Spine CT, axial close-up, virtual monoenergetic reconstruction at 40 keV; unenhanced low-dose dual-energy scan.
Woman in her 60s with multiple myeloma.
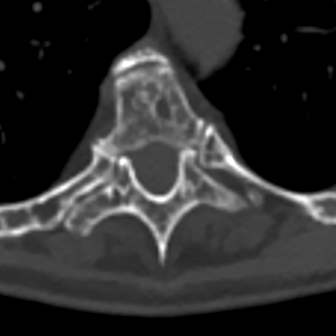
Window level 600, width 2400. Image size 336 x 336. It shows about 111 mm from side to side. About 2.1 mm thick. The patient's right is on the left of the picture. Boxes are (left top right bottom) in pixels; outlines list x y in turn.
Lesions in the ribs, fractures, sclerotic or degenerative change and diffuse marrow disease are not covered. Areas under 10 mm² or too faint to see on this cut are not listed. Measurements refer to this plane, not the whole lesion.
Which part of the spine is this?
The slice lies in the thoracic spine.
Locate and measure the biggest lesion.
9 x 4 mm osteolytic lesion, in 5 parts (size of the first), (123 86 134 111), (156 98 169 117), (139 119 157 134), (170 91 181 105) and (147 84 155 98).